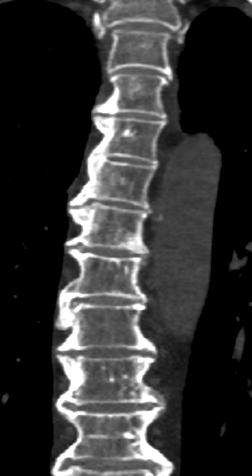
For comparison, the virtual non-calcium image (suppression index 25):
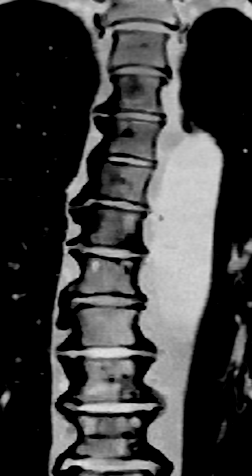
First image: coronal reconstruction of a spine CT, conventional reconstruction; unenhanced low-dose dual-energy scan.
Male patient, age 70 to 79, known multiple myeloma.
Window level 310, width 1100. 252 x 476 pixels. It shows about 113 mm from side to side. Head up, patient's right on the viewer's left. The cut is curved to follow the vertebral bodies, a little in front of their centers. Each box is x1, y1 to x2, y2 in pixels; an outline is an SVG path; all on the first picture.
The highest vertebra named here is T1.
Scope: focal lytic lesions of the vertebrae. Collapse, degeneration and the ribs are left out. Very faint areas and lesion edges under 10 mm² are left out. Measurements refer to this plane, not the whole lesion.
Levels shown: T1 to T11.
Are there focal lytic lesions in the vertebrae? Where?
7 x 3 mm osteolytic lesion, at x1=161 y1=16 x2=176 y2=23. 9 x 6 mm osteolytic lesion, at x1=123 y1=215 x2=135 y2=233. Osteolytic lesion, 6 x 4 mm, at x1=114 y1=313 x2=127 y2=321. 8 x 4 mm osteolytic lesion, seen as 2 separate areas, of which the first was measured, x1=88 y1=380 x2=102 y2=394 and x1=92 y1=362 x2=100 y2=372.
Total: four osteolytic lesions.